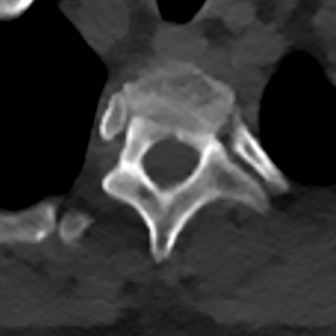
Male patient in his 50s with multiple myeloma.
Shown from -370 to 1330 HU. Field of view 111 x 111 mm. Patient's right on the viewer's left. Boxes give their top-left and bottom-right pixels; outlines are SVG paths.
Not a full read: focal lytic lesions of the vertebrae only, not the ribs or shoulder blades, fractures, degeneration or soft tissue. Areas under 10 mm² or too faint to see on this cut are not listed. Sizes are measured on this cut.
Spine CT, axial close-up, virtual monoenergetic reconstruction at 40 keV; low-dose, no contrast.
The slice lies in the thoracic spine.
Levels in the slice: T1, T2 and T3.
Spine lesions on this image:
[{"label": "lytic lesion", "size": "1.3 x 0.7 cm", "location": "outline M188 73L201 75L208 82L211 90L207 91L204 86H201L199 89L201 94L196 95L191 92L189 80L182 86L174 85L178 75Z"}]